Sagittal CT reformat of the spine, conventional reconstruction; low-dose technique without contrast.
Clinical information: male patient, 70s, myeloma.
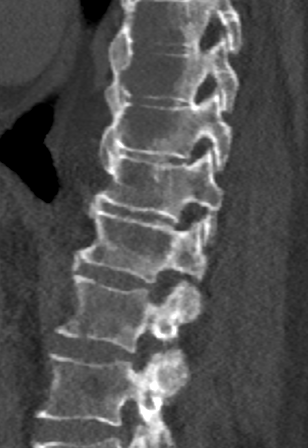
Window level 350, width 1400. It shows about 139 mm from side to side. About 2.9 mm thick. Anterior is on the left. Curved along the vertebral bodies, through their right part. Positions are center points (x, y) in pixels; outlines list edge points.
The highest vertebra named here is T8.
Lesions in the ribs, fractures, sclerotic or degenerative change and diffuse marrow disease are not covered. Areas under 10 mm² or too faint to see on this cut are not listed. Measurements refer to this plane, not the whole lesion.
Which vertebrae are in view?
Vertebrae in view: T8 to L3.
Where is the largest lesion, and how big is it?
28 by 19 mm osteolytic lesion, outline (137, 52) (152, 52) (181, 60) (180, 74) (173, 82) (173, 93) (138, 94) (130, 91) (122, 81) (122, 72) (131, 64).
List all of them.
26 by 20 mm osteolytic lesion, outline (140, 2) (165, 2) (166, 16) (170, 26) (181, 33) (182, 40) (170, 45) (155, 41) (152, 45) (133, 46) (135, 41) (133, 21) (137, 4).
28 by 19 mm osteolytic lesion, outline (137, 52) (152, 52) (181, 60) (180, 74) (173, 82) (173, 93) (138, 94) (130, 91) (122, 81) (122, 72) (131, 64).
24 by 19 mm osteolytic lesion, outline (131, 106) (165, 110) (168, 120) (166, 133) (154, 136) (150, 140) (144, 139) (144, 148) (127, 145) (124, 139) (134, 140) (128, 132) (128, 120) (124, 117) (126, 110).
15 by 11 mm osteolytic lesion, outline (126, 163) (143, 163) (148, 167) (141, 170) (139, 173) (146, 175) (152, 180) (146, 180) (144, 186) (137, 186) (133, 183) (127, 184) (122, 179) (128, 172) (124, 169) (124, 164).
6 by 4 mm osteolytic lesion, at center (98, 252).
19 by 12 mm osteolytic lesion, outline (134, 226) (147, 229) (151, 239) (156, 237) (159, 232) (166, 235) (168, 240) (162, 252) (154, 252) (149, 245) (143, 245) (142, 252) (131, 249) (126, 240) (135, 233) (133, 230) (128, 229) (129, 227).
13 by 9 mm osteolytic lesion, outline (90, 375) (96, 376) (105, 385) (102, 393) (103, 398) (101, 400) (90, 396) (80, 387) (79, 382).